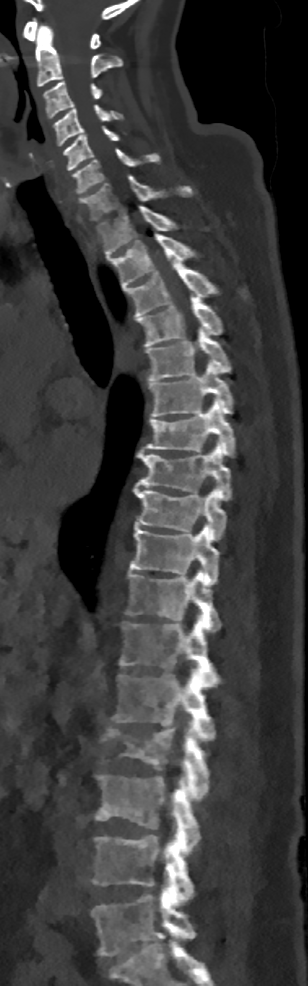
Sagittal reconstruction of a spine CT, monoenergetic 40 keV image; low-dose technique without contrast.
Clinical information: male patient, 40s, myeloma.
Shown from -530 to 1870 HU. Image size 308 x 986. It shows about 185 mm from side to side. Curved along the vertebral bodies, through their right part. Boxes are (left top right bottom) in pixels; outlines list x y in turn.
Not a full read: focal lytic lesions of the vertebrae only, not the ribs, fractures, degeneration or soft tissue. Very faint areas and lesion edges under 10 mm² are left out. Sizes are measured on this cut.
Vertebrae in view: C1 to L5.
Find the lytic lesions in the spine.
Osteolytic lesion, 6 mm, at (158 330 163 337).
Osteolytic lesion, 6 mm, at (166 399 173 404).
Osteolytic lesion, 5 mm, at (195 459 201 466).
Osteolytic lesion, 9 mm, at (162 498 167 512).
Osteolytic lesion, 9 mm, at (132 600 145 611).
Osteolytic lesion, 12 mm, at (137 582 156 592).
Osteolytic lesion, 8 mm, at (126 653 137 662).
Osteolytic lesion, 7 mm, seen as 2 separate areas, of which the first was measured, (143 706 153 711) and (158 702 164 708).
Osteolytic lesion, 11 mm, seen as 2 separate areas, of which the first was measured, (110 740 126 755) and (137 739 143 746).
Osteolytic lesion, 9 mm, at (138 867 150 876).
Osteolytic lesion, 12 mm, at (123 906 138 922).